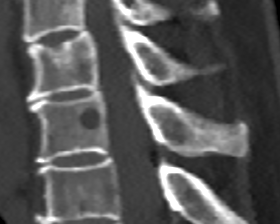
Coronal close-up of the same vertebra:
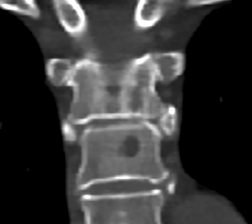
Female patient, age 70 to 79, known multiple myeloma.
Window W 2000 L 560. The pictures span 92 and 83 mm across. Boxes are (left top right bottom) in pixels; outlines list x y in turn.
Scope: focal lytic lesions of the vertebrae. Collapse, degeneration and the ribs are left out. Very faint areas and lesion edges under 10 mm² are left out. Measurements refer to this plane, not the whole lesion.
Sagittal and coronal CT close-ups of one vertebra, monoenergetic 40 keV image; low-dose technique without contrast.
Thoracic spine.
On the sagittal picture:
0.6 x 0.4 cm focal osteolytic lesion, at (78 64 90 81).
0.5 x 0.2 cm focal osteolytic lesion, at (152 68 166 74).
0.7 x 0.6 cm focal osteolytic lesion, at (80 109 99 128).
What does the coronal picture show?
0.8 x 0.3 cm focal osteolytic lesion, at (130 87 140 110).
0.7 x 0.5 cm focal osteolytic lesion, at (121 137 137 156).
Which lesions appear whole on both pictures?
The lesion at (78 64 90 81) (sagittal) is the one at (130 87 140 110) (coronal): 4 mm front to back, 3 mm side to side, 8 mm tall.
Sagittal (80 109 99 128) matches coronal (121 137 137 156); AP 6 mm, transverse 5 mm, craniocaudal 6 mm.